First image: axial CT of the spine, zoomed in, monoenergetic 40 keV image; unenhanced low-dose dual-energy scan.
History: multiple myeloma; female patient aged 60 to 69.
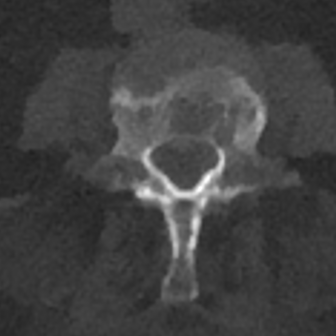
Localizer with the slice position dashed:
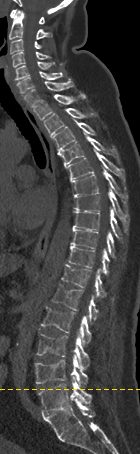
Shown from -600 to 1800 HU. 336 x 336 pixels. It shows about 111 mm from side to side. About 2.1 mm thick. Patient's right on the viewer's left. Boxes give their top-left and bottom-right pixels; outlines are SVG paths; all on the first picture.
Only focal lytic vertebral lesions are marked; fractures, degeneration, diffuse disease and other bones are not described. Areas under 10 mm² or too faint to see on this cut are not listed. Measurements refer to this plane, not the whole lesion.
Level: L4.
Vertebra: x1=93 y1=73 x2=291 y2=300.
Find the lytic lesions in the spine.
Lytic lesion, 0.6 x 0.4 cm, at x1=138 y1=106 x2=152 y2=122.
Lytic lesion, 1.9 x 1.2 cm, at x1=170 y1=97 x2=223 y2=134.
Lytic lesion, 0.6 x 0.4 cm, at x1=170 y1=278 x2=188 y2=291.